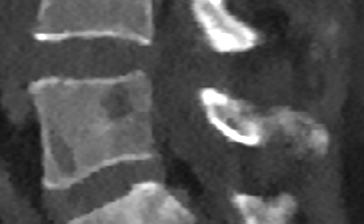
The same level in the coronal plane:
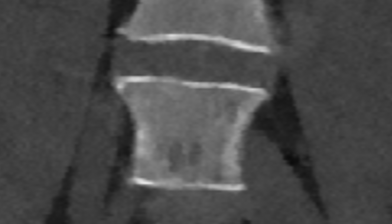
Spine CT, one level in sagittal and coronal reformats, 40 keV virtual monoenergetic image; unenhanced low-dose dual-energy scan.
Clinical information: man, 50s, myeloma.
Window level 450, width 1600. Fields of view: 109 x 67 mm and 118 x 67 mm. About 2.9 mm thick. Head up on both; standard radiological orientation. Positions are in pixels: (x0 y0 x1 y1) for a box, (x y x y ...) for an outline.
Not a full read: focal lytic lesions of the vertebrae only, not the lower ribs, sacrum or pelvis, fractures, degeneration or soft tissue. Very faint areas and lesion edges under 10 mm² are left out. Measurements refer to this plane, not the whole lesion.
Lumbar spine.
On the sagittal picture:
Focal lytic lesion, 1.4 x 0.6 cm, at (51 130 76 173). 1.1 x 0.9 cm focal lytic lesion, at (100 84 131 119).
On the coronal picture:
1.2 x 1.0 cm focal lytic lesion, at (166 138 201 172).
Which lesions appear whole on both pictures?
Sagittal (51 130 76 173) matches coronal (166 138 201 172); AP 8 mm, transverse 11 mm, craniocaudal 13 mm.